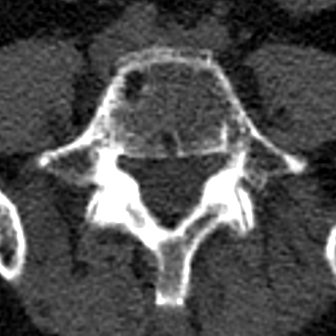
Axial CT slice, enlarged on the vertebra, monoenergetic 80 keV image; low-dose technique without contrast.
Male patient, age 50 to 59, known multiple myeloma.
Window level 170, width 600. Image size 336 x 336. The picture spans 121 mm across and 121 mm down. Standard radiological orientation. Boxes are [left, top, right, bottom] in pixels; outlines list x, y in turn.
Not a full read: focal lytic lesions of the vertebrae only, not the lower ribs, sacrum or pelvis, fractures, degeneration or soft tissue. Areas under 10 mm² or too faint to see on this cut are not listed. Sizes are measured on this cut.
Lumbar spine.
The slice passes through L5.
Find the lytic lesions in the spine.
- 11 x 7 mm focal osteolytic lesion, at [124, 71, 144, 100].
- 6 x 3 mm focal osteolytic lesion, at [161, 133, 174, 146].
- 8 x 6 mm focal osteolytic lesion, in 2 parts (size of the first), [251, 141, 268, 159] and [229, 123, 239, 143].